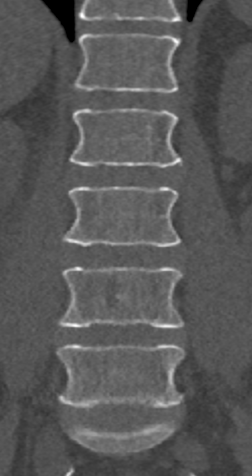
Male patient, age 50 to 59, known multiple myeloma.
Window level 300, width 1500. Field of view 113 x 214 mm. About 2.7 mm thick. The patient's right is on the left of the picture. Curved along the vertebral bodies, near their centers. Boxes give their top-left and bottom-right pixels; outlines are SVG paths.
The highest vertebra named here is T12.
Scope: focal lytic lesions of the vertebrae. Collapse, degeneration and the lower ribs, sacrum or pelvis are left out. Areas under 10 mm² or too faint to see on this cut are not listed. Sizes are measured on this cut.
Coronal reconstruction of a spine CT, conventional image; unenhanced low-dose dual-energy scan.
Levels shown: T12 to L5.
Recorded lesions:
Lytic lesion, 12 x 6 mm, at x1=104 y1=279 x2=118 y2=305.
Summary: one lytic lesion.